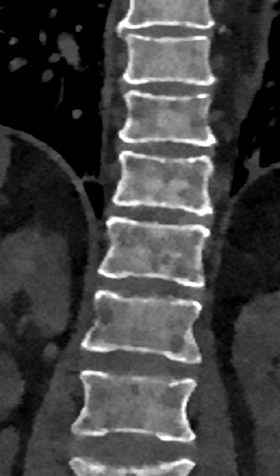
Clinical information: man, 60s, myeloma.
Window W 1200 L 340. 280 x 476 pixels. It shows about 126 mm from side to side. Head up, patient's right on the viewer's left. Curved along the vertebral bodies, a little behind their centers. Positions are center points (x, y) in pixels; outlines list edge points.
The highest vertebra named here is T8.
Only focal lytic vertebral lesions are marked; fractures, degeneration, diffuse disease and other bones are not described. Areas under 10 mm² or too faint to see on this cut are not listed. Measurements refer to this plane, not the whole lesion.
Coronal CT reformat of the spine, monoenergetic 40 keV image; low-dose technique without contrast.
Levels shown: T8 to L3.
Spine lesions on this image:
15 x 11 mm focal osteolytic lesion, at center (144, 108).
5 x 3 mm focal osteolytic lesion, at center (174, 103).
8 x 4 mm focal osteolytic lesion, at center (199, 121).
6 x 5 mm focal osteolytic lesion, at center (178, 271).
9 x 6 mm focal osteolytic lesion, at center (106, 314).
8 x 6 mm focal osteolytic lesion, at center (176, 344).
4 x 3 mm focal osteolytic lesion, at center (86, 421).
12 x 9 mm focal osteolytic lesion, at center (99, 399).